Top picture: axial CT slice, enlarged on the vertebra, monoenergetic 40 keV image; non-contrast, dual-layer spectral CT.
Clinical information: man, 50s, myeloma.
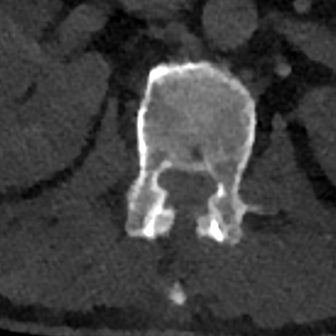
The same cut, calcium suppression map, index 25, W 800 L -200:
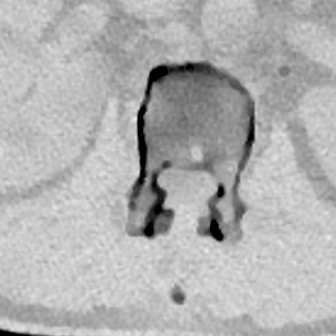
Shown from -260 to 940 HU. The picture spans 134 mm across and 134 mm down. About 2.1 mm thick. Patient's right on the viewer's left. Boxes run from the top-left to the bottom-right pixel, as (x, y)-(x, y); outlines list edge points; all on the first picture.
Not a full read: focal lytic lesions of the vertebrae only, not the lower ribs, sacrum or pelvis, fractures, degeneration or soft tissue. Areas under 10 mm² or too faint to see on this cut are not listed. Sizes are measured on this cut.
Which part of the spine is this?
Region: lumbar spine.
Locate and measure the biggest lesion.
No focal lytic lesion is marked on this image.